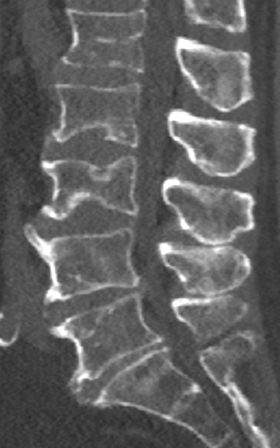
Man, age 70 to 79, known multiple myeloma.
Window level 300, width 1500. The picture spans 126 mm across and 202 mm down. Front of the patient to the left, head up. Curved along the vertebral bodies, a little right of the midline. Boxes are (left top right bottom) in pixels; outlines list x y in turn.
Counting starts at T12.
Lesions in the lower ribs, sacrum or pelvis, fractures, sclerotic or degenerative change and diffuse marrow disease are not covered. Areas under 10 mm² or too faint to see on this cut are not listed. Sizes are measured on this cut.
Sagittal CT reformat of the spine, conventional reconstruction; low-dose, no contrast.
Levels shown: T12 to L5.
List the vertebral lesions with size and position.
| Label | Size on this cut | Position |
|---|---|---|
| osteolytic lesion | 6 x 4 mm | (70 95 80 107) |
| osteolytic lesion | 6 x 5 mm | (61 171 71 183) |
| osteolytic lesion | 22 x 15 mm | outline (81 249 84 249 88 254 91 259 91 264 97 267 101 272 102 277 106 279 105 281 86 280 79 273 69 273 67 275 69 278 67 282 63 282 59 279 60 266 75 269 80 263 77 260 73 260 72 256 75 250) |